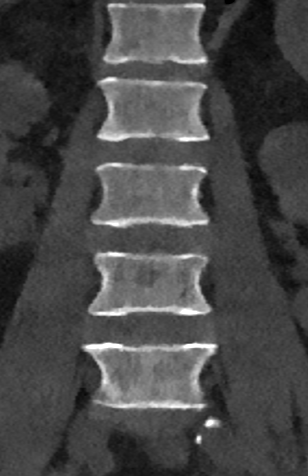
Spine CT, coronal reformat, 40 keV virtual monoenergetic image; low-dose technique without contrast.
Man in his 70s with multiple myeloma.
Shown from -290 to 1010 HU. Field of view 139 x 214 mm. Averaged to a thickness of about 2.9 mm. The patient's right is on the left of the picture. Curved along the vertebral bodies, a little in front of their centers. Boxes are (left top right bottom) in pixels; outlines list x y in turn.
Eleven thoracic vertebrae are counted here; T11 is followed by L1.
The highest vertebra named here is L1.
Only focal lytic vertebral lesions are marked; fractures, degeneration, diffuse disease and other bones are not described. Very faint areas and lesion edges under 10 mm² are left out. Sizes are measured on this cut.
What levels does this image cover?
The image shows L1 to L5.
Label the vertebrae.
L1: (104 4 205 62)
L2: (97 78 209 141)
L3: (91 163 208 226)
L4: (88 252 210 315)
L5: (84 343 215 408)
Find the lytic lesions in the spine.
Lytic lesion, 7 x 3 mm, at (182 285 191 297).